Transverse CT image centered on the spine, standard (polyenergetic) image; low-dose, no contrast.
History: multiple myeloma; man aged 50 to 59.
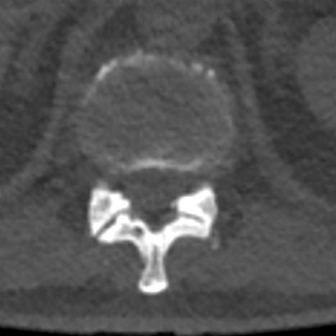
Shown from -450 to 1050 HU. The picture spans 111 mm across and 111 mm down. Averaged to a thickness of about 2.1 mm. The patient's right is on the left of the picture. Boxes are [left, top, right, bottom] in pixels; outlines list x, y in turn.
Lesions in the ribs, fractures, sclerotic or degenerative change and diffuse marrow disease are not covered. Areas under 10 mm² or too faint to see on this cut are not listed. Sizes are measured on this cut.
Region: thoracic spine.
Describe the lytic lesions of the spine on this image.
No lytic lesion is recorded on this cut.